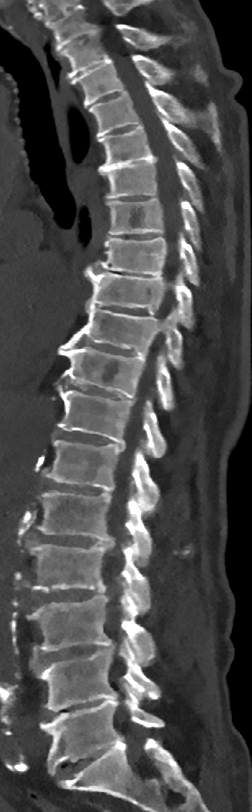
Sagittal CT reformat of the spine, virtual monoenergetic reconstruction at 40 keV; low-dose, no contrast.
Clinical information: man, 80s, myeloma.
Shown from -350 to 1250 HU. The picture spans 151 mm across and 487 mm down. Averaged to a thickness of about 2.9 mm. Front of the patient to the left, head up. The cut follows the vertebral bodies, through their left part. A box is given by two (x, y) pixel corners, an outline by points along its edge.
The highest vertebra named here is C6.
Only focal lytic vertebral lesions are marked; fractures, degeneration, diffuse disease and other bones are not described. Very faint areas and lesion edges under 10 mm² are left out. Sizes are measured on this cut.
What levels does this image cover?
The image shows C6 to L5.
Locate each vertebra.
C6: (30, 0)-(78, 25)
C7: (48, 0)-(152, 49)
T1: (61, 25)-(181, 76)
T2: (71, 55)-(205, 105)
T3: (90, 83)-(218, 139)
T4: (100, 118)-(198, 168)
T5: (99, 160)-(202, 208)
T6: (108, 198)-(200, 249)
T7: (100, 235)-(197, 284)
T8: (86, 266)-(194, 328)
T9: (62, 303)-(182, 367)
T10: (60, 349)-(172, 409)
T11: (58, 391)-(166, 458)
T12: (45, 440)-(159, 513)
L1: (38, 492)-(151, 564)
L2: (32, 544)-(150, 611)
L3: (28, 591)-(154, 663)
L4: (37, 638)-(159, 711)
L5: (40, 687)-(163, 774)
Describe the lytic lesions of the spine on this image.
- 1.4 x 0.8 cm focal osteolytic lesion, at (129, 207)-(143, 227).
- 1.5 x 0.9 cm focal osteolytic lesion, at (102, 362)-(118, 381).